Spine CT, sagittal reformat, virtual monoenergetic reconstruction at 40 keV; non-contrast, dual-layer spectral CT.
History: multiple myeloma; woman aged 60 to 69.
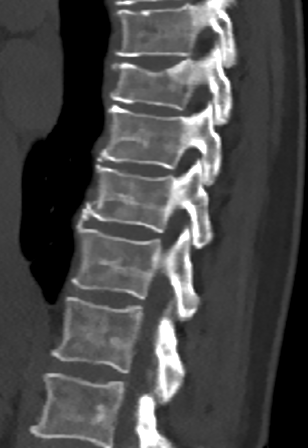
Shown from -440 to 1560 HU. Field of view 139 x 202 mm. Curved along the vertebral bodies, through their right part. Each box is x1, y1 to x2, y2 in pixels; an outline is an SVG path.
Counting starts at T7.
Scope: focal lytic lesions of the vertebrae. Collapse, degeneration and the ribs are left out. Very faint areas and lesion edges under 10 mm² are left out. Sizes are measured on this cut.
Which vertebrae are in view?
Vertebrae in view: T7 to L2.
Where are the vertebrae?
T7: x1=117 y1=0 x2=233 y2=6
T8: x1=117 y1=0 x2=235 y2=66
T9: x1=113 y1=47 x2=231 y2=122
T10: x1=101 y1=104 x2=220 y2=184
T11: x1=82 y1=162 x2=212 y2=247
T12: x1=74 y1=226 x2=199 y2=319
L1: x1=52 y1=297 x2=183 y2=400
L2: x1=30 y1=373 x2=168 y2=447
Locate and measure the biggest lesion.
0.8 x 0.6 cm focal lytic lesion, at x1=104 y1=201 x2=120 y2=213.
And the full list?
- 0.6 x 0.3 cm focal lytic lesion, at x1=145 y1=25 x2=156 y2=31.
- 0.8 x 0.6 cm focal lytic lesion, at x1=104 y1=201 x2=120 y2=213.
- 0.7 x 0.4 cm focal lytic lesion, at x1=73 y1=311 x2=85 y2=322.